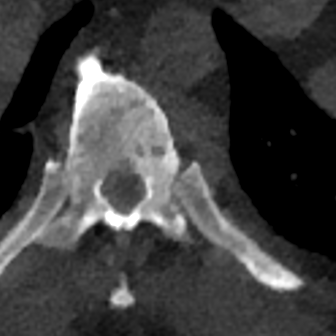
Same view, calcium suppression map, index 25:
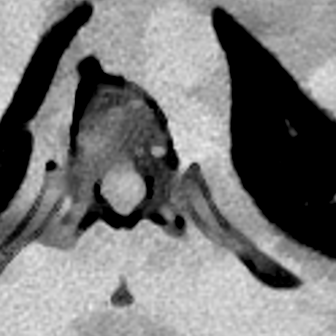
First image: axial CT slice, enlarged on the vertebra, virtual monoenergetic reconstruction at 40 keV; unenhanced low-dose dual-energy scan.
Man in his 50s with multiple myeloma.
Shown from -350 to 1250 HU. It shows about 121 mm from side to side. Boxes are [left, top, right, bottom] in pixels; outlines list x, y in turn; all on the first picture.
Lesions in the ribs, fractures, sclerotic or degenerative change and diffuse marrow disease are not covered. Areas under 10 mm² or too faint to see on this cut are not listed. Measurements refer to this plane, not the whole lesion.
Region: thoracic spine.
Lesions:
Osteolytic lesion, 0.4 x 0.3 cm, at [135, 145, 142, 156]. Osteolytic lesion, 0.5 x 0.3 cm, at [151, 146, 164, 154].
Total: two osteolytic lesions.